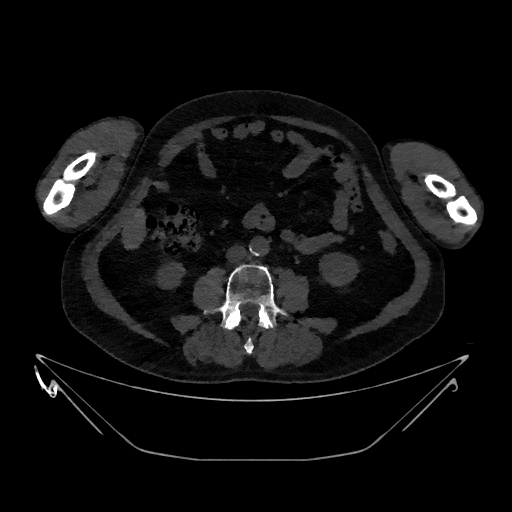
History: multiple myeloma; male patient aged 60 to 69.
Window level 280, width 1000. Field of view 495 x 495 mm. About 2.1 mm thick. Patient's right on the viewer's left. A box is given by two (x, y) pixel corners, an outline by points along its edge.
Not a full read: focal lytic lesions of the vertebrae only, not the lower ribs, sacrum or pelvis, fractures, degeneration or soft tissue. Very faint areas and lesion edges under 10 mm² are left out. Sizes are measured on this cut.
Axial CT slice of the trunk, monoenergetic 40 keV image; unenhanced low-dose dual-energy scan.
The slice lies in the lumbar spine.
The vertebra's cross-section is at (204, 265)-(286, 327).
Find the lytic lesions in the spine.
Focal lytic lesion, 10 mm, at (231, 281)-(238, 290). Focal lytic lesion, 15 mm, at (255, 284)-(268, 294).
Total: two focal lytic lesions. Largest: 15 mm.